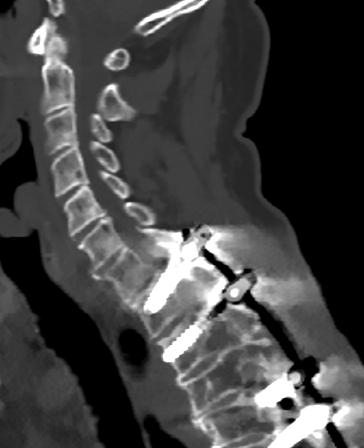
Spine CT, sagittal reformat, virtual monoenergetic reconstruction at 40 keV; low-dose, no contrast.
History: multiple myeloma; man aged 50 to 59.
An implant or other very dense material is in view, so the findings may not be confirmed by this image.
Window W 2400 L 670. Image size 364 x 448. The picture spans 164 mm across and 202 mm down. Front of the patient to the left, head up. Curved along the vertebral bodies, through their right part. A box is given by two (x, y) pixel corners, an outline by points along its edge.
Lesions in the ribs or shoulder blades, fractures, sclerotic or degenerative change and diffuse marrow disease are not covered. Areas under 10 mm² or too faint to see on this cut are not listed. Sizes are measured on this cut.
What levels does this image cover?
The image shows C1 to T5.
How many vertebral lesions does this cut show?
Three osteolytic lesions.
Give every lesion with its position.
6 x 3 mm osteolytic lesion, at (49, 74)-(56, 86).
5 x 4 mm osteolytic lesion, at (114, 269)-(124, 279).
8 x 5 mm osteolytic lesion, at (151, 314)-(162, 330).